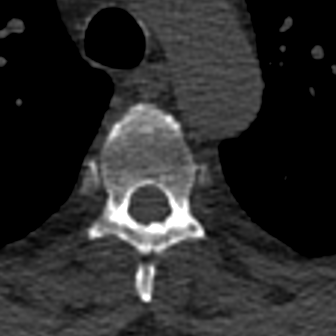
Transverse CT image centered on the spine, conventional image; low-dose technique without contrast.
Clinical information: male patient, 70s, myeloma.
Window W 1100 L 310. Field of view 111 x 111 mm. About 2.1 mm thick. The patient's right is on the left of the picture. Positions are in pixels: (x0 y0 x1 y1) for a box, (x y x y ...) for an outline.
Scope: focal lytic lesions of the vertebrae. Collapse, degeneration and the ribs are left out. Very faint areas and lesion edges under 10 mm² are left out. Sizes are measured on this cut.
The slice lies in the thoracic spine.
The vertebra's cross-section is at (87 113 203 254).
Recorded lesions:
No lytic lesion is recorded on this cut.